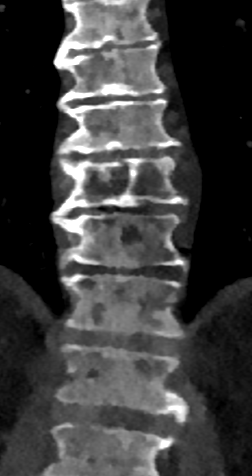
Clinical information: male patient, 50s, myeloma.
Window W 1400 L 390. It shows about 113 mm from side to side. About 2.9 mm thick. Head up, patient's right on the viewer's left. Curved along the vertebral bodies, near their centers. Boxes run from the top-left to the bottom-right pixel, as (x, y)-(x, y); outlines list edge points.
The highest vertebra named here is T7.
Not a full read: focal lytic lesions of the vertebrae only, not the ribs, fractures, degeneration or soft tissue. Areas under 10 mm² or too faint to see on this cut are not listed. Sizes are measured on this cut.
Coronal reconstruction of a spine CT, 40 keV virtual monoenergetic image; low-dose technique without contrast.
Vertebrae in view: T7 to L2.
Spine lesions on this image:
[{"label": "lytic lesion", "size": "5 x 3 mm", "location": "(127, 9)-(137, 16)"},
{"label": "lytic lesion", "size": "22 x 13 mm", "location": "seen as 2 separate areas, of which the first was measured, (83, 165)-(128, 196) and (131, 163)-(169, 198)"},
{"label": "lytic lesion", "size": "6 x 2 mm", "location": "(101, 220)-(113, 225)"},
{"label": "lytic lesion", "size": "10 x 8 mm", "location": "(120, 224)-(141, 243)"},
{"label": "lytic lesion", "size": "7 x 5 mm", "location": "(79, 278)-(94, 288)"},
{"label": "lytic lesion", "size": "10 x 6 mm", "location": "(92, 303)-(104, 324)"},
{"label": "lytic lesion", "size": "4 x 3 mm", "location": "(116, 288)-(123, 297)"},
{"label": "lytic lesion", "size": "6 x 4 mm", "location": "(86, 369)-(97, 377)"},
{"label": "lytic lesion", "size": "9 x 6 mm", "location": "(135, 358)-(151, 376)"}]